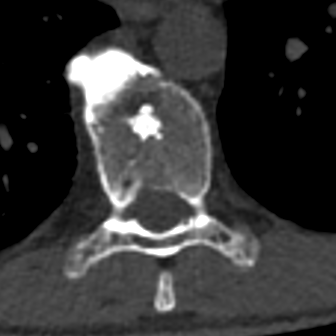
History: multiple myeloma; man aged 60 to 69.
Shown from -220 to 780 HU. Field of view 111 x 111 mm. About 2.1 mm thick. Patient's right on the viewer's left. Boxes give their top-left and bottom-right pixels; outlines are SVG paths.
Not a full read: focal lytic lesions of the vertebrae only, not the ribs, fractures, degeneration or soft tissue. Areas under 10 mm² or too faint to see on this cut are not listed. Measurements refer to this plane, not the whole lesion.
Transverse CT image centered on the spine, standard (polyenergetic) image; low-dose technique without contrast.
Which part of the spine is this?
Region: thoracic spine.
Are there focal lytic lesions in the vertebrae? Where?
13 mm lytic lesion, at x1=122 y1=92 x2=159 y2=114.